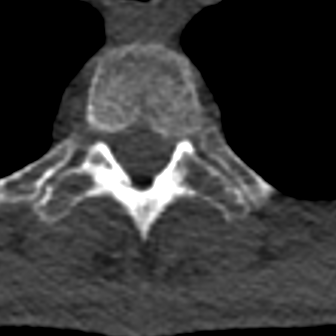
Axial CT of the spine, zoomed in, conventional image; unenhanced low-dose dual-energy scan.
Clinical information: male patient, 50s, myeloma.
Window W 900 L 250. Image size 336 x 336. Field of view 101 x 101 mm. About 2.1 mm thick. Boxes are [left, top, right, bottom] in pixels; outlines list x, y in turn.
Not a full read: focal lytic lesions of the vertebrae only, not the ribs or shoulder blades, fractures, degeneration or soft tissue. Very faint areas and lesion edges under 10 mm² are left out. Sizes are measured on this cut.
Thoracic spine.
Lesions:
| Finding | Size | Location |
|---|---|---|
| focal lytic lesion | 5 mm | [165, 66, 179, 77] |
| focal lytic lesion | 11 mm | [189, 164, 215, 193] |